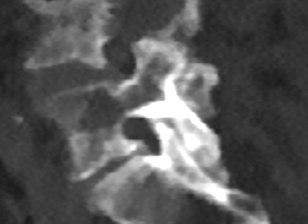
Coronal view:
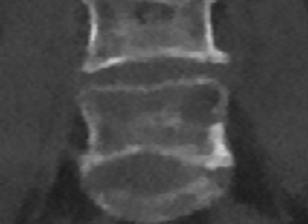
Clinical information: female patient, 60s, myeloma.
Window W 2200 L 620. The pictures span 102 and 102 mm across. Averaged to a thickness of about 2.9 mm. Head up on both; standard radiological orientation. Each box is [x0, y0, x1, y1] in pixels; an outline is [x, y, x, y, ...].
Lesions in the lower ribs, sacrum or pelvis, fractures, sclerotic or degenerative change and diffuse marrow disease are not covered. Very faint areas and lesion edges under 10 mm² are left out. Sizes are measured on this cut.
Two enlarged CT reformats of a vertebra, sagittal then coronal, virtual monoenergetic reconstruction at 40 keV; non-contrast, dual-layer spectral CT.
The pictures show the lumbar spine.
Centered on L5. Also in view: L4.
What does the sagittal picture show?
Osteolytic lesion, 14 mm, outline [96, 91, 106, 93, 120, 109, 109, 128, 81, 126, 80, 121, 89, 115, 87, 108].
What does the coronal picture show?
- Osteolytic lesion, 15 mm, outline [204, 86, 218, 92, 218, 99, 210, 109, 210, 117, 215, 120, 203, 122, 182, 119, 182, 114, 191, 103, 197, 105, 200, 102, 196, 98, 196, 93].
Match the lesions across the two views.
Sagittal [80, 91, 120, 128] matches coronal [182, 86, 218, 122]; AP 13 mm, transverse 12 mm, craniocaudal 12 mm.